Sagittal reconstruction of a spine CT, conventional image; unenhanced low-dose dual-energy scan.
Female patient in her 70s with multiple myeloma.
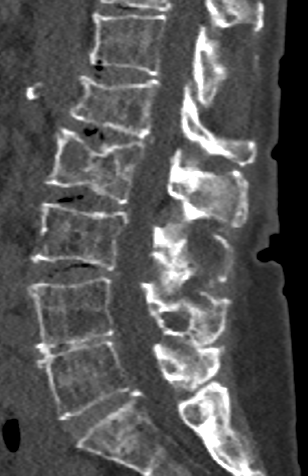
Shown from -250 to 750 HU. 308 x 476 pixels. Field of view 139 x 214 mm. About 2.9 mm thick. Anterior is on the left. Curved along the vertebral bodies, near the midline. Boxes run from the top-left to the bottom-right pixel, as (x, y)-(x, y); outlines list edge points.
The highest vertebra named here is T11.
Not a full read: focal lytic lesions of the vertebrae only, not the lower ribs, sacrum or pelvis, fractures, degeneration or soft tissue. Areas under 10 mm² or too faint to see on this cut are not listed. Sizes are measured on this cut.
Levels shown: T11 to L5.
Lesions:
13 x 9 mm lytic lesion, seen as 2 separate areas, of which the first was measured, (119, 100)-(140, 125) and (86, 98)-(93, 107); mean about 30 HU. Lytic lesion, 21 x 12 mm, seen as 3 separate areas, of which the first was measured, (62, 140)-(91, 180), (103, 155)-(113, 170) and (124, 151)-(133, 161); mean about 60 HU. Lytic lesion, 18 x 8 mm, seen as 4 separate areas, of which the first was measured, outline (53, 211) (66, 211) (69, 212) (69, 214) (52, 232) (48, 241) (45, 242) (43, 240) (44, 236) (49, 229) (46, 223) (47, 217) (49, 213), (99, 226)-(111, 254), (68, 233)-(80, 253) and (49, 244)-(67, 254); mean about 40 HU. Lytic lesion, 20 x 12 mm, seen as 4 separate areas, of which the first was measured, (66, 308)-(108, 335), (42, 308)-(52, 335), (66, 291)-(82, 302) and (42, 288)-(50, 306); mean about 10 HU. 12 x 8 mm lytic lesion, at (162, 311)-(188, 329); mean about 30 HU. Lytic lesion, 11 x 6 mm, seen as 2 separate areas, of which the first was measured, (57, 388)-(75, 408) and (53, 356)-(68, 373); mean about 20 HU. Lytic lesion, 13 x 5 mm, at (105, 356)-(117, 383).
Summary: seven lytic lesions.